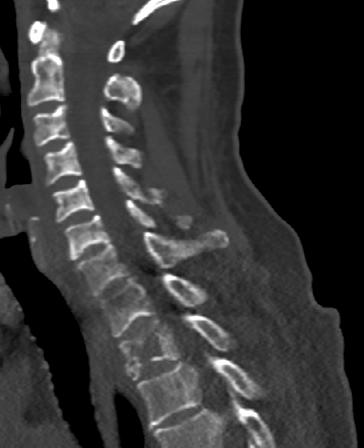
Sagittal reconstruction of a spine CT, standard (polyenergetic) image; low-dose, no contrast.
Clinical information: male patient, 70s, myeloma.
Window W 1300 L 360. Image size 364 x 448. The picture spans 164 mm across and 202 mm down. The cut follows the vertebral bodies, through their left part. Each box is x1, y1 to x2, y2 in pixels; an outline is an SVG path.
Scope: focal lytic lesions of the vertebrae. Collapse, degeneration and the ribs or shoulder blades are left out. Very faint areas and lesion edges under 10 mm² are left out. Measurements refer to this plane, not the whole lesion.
Vertebrae in view: C1 to T4.
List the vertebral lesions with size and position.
Focal osteolytic lesion, 5 mm, at x1=38 y1=68 x2=45 y2=77. Focal osteolytic lesion, 8 mm, at x1=108 y1=294 x2=123 y2=307. Focal osteolytic lesion, 14 mm, outline M150 335L156 337L161 354L151 356L147 361H141V358L131 348V345L138 347L142 345Z.
Summary: three focal osteolytic lesions. Largest: 14 mm.